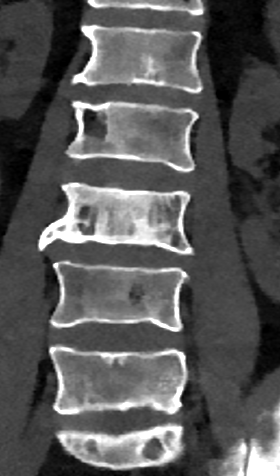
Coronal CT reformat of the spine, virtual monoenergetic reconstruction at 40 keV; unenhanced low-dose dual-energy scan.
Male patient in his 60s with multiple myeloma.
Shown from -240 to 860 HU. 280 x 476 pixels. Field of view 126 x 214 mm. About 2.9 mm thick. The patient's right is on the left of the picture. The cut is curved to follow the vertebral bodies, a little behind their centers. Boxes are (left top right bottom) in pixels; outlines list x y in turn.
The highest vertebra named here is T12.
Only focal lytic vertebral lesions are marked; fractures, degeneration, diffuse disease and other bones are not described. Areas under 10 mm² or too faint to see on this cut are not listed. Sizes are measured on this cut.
Levels shown: T12 to L5.
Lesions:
15 mm osteolytic lesion, at (84 110 107 138). Osteolytic lesion, 14 mm, at (78 206 96 234). Osteolytic lesion, 7 mm, at (171 232 180 246).
Total: three osteolytic lesions.